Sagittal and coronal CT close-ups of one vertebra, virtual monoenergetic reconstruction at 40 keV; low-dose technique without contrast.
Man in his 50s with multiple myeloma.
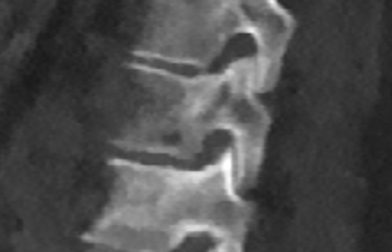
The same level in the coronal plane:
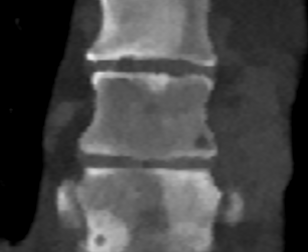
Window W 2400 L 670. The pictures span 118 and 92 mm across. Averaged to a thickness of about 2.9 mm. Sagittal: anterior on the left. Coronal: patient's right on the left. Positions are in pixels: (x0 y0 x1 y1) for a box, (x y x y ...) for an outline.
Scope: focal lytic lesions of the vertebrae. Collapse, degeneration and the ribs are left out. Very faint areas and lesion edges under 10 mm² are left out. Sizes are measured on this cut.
Region: thoracic spine.
Centered on T10. Neighbors in view: T9 and T11.
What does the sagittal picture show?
6 by 4 mm focal osteolytic lesion, at (161 131 182 144).
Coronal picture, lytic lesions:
5 by 4 mm focal osteolytic lesion, at (195 135 210 147).
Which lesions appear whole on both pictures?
Sagittal (161 131 182 144) matches coronal (195 135 210 147); AP 6 mm, transverse 5 mm, craniocaudal 4 mm.